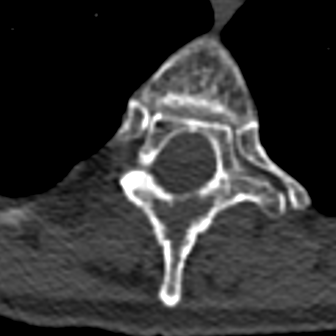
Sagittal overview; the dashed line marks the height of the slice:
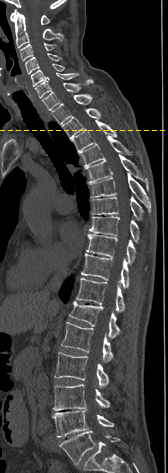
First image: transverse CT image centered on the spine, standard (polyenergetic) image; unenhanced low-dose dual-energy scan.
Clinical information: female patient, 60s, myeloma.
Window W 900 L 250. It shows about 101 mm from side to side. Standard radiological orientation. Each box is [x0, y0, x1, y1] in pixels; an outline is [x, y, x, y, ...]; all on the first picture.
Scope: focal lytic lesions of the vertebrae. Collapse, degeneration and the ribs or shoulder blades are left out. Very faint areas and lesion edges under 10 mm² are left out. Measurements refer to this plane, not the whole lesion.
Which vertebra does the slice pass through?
Levels in the slice: T2 and T3.
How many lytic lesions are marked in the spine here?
Two osteolytic lesions.
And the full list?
0.7 x 0.5 cm osteolytic lesion, at [197, 50, 218, 68].
1.8 x 1.4 cm osteolytic lesion, outline [187, 199, 198, 199, 202, 202, 209, 199, 210, 205, 204, 214, 188, 222, 176, 247, 168, 237, 167, 228, 156, 211, 156, 203, 173, 207].